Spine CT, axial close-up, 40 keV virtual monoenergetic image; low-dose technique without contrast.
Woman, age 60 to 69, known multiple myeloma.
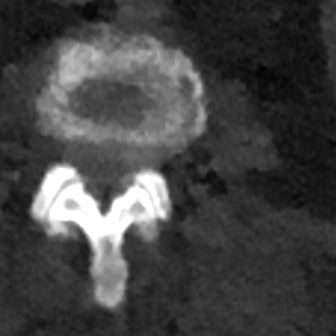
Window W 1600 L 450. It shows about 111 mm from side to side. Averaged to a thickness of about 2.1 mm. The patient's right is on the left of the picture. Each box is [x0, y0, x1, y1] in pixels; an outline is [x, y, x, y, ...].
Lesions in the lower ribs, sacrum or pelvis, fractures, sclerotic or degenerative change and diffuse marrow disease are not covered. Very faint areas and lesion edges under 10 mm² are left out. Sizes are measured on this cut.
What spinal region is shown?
Lumbar spine.
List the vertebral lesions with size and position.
No lytic lesion was outlined on this cut.